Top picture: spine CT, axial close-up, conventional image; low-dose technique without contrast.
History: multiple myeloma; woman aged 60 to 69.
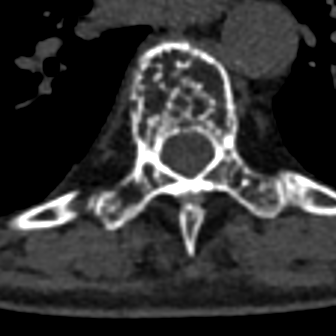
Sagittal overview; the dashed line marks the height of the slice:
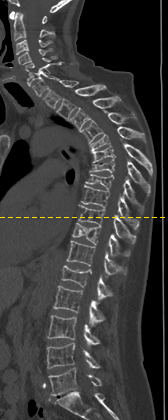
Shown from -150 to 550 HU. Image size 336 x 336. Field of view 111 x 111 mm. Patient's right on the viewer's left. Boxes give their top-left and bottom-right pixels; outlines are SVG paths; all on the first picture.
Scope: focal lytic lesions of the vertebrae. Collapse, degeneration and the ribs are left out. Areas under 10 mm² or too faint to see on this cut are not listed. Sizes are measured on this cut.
The slice cuts parts of T9 and T10.
Recorded lesions:
6 mm focal lytic lesion, at x1=122 y1=187 x2=140 y2=199.
32 mm focal lytic lesion, in 4 parts (size of the first), outline M174 49L187 53L188 58L176 60L173 63L171 75L179 81L174 87L165 85L162 79V66L159 63L155 66L152 79L167 97L163 108L146 119V136L142 137L138 126L143 120L144 113V86L142 84L144 72L153 65L155 58H160L163 53Z, outline M195 59L210 64L220 74L223 83V109L226 113L225 128H219L211 117L218 104L217 99L211 96L200 82L183 74V71L187 70Z, x1=192 y1=98 x2=205 y2=116 and x1=174 y1=88 x2=191 y2=105.